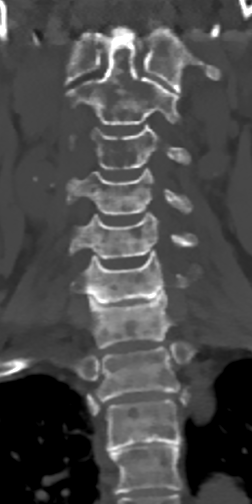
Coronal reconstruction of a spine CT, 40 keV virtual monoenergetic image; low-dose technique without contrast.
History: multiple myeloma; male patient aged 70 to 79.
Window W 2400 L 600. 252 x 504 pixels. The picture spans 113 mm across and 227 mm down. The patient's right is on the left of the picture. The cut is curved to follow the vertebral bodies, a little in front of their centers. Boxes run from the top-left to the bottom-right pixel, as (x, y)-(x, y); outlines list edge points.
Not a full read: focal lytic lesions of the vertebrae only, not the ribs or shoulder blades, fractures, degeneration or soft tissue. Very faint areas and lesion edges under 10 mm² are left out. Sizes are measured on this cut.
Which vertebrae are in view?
Vertebrae in view: C1 to T4.
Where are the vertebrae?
C1: (68, 28)-(219, 90); C2: (68, 37)-(177, 124); C3: (92, 125)-(190, 169); C4: (66, 169)-(190, 214); C5: (68, 213)-(197, 259); C6: (70, 252)-(187, 302); C7: (89, 292)-(170, 348); T1: (96, 347)-(179, 400); T2: (107, 399)-(181, 450); T3: (111, 445)-(181, 493); T4: (118, 495)-(179, 503)
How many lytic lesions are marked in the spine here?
Six lytic lesions.
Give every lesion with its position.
- Lytic lesion, 2.2 x 0.9 cm, seen as 3 separate areas, of which the first was measured, outline (124, 66) (127, 66) (127, 72) (134, 81) (146, 83) (153, 89) (151, 106) (146, 106) (148, 103) (146, 100) (137, 101) (126, 91) (118, 78) (118, 75) (124, 71) (122, 69), (105, 85)-(121, 120) and (115, 109)-(129, 118).
- Lytic lesion, 2.1 x 1.3 cm, at (96, 137)-(136, 167).
- Lytic lesion, 0.5 x 0.4 cm, at (131, 227)-(140, 236).
- Lytic lesion, 0.5 x 0.4 cm, at (135, 273)-(143, 282).
- Lytic lesion, 0.5 x 0.4 cm, at (128, 408)-(136, 416).
- Lytic lesion, 0.4 x 0.3 cm, at (161, 457)-(168, 464).